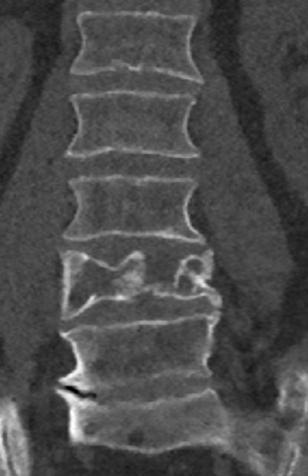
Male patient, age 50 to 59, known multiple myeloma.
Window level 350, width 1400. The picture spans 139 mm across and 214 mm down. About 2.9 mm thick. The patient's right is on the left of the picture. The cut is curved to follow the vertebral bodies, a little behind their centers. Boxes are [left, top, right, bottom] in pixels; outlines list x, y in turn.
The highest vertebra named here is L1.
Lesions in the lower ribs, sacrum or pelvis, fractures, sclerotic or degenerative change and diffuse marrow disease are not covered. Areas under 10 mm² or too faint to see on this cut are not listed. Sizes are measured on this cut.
Coronal reconstruction of a spine CT, conventional reconstruction; low-dose technique without contrast.
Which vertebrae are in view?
The image shows L1 to L5.
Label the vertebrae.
L1: [70, 11, 202, 81]; L2: [66, 90, 197, 157]; L3: [64, 175, 204, 242]; L4: [60, 250, 221, 318]; L5: [59, 312, 219, 391]
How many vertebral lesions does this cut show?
Five focal lytic lesions.
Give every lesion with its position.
- Focal lytic lesion, 18 by 8 mm, at [92, 181, 108, 221].
- Focal lytic lesion, 13 by 10 mm, outline [158, 186, 162, 186, 164, 194, 169, 194, 176, 199, 181, 198, 180, 202, 168, 209, 160, 209, 161, 201, 154, 199, 154, 193].
- Focal lytic lesion, 24 by 16 mm, outline [87, 262, 113, 271, 115, 278, 110, 281, 108, 289, 100, 294, 92, 292, 80, 306, 73, 306, 70, 302, 70, 295, 75, 286, 83, 279, 82, 277, 75, 276, 87, 269, 83, 266].
- Focal lytic lesion, 7 by 6 mm, at [179, 276, 192, 289].
- Focal lytic lesion, 10 by 6 mm, at [155, 333, 175, 348].